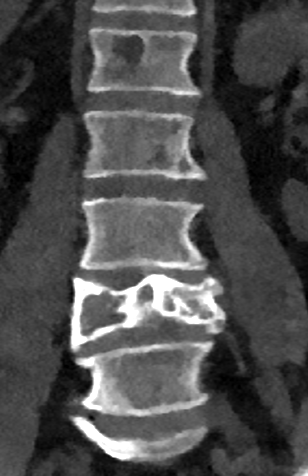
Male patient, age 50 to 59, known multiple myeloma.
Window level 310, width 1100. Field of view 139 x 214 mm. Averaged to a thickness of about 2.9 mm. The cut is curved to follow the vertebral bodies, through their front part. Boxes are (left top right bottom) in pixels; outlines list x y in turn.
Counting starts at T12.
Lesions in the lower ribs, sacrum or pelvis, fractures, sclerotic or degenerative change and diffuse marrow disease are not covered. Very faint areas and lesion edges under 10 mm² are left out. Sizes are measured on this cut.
Spine CT, coronal reformat, virtual monoenergetic reconstruction at 40 keV; non-contrast, dual-layer spectral CT.
Levels shown: T12 to L5.
Levels:
T12: (93 0 194 14); L1: (89 28 198 94); L2: (84 111 203 178); L3: (80 198 205 268); L4: (71 275 224 347); L5: (78 343 211 415)
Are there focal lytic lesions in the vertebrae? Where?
Focal osteolytic lesion, 1.8 x 1.4 cm, at (112 35 144 70). Focal osteolytic lesion, 0.8 x 0.6 cm, at (154 146 167 162). 0.5 x 0.3 cm focal osteolytic lesion, at (180 159 187 170). Focal osteolytic lesion, 2.5 x 1.6 cm, in 2 parts (size of the first), (82 293 124 333) and (141 286 152 300).
In all, four focal osteolytic lesions on this image. The largest measures 2.5 x 1.6 cm.